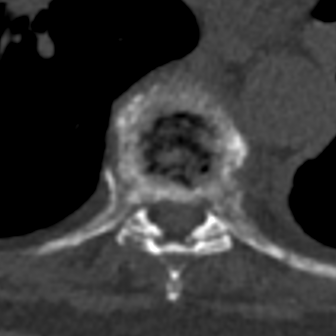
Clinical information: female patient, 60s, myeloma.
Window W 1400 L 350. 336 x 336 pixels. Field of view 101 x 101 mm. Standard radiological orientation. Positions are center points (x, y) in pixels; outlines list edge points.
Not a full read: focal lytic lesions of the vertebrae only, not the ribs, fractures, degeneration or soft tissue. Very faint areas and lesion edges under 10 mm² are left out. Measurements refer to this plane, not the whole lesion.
Transverse CT image centered on the spine, conventional reconstruction; low-dose, no contrast.
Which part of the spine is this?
The slice lies in the thoracic spine.
Levels in the slice: T8 and T9.
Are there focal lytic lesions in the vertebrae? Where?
No focal lytic lesion is marked on this image.